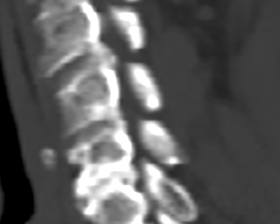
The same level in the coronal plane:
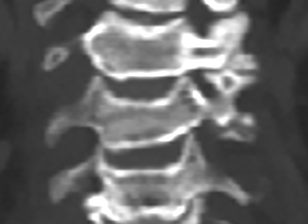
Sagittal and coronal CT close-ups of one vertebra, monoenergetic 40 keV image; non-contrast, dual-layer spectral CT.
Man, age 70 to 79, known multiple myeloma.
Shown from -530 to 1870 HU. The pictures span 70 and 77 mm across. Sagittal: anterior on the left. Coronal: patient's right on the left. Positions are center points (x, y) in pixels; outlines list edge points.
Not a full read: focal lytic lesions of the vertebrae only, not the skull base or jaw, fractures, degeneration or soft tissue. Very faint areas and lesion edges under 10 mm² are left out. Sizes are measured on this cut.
Region: cervical spine.
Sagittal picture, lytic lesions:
No lytic lesion is recorded on this cut.
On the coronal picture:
Osteolytic lesion, 0.5 x 0.3 cm, at center (152, 199).